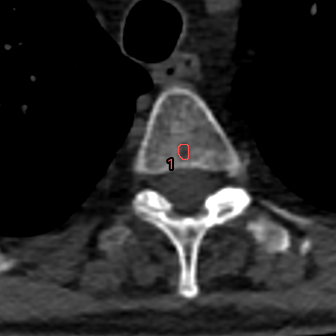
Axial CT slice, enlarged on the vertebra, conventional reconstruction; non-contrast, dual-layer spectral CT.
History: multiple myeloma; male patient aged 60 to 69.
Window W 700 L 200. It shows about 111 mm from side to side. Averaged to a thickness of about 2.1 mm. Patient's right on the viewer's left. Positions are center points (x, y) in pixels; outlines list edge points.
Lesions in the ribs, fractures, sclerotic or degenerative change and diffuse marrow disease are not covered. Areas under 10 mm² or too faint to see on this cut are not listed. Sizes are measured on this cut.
Region: thoracic spine.
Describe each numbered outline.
1. Lytic lesion, 5 mm, at center (183, 151).